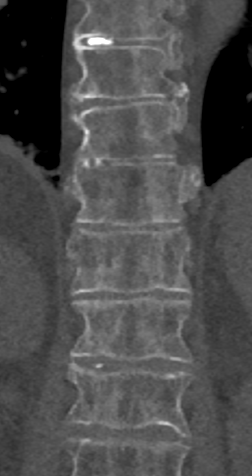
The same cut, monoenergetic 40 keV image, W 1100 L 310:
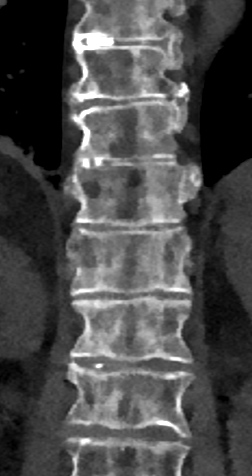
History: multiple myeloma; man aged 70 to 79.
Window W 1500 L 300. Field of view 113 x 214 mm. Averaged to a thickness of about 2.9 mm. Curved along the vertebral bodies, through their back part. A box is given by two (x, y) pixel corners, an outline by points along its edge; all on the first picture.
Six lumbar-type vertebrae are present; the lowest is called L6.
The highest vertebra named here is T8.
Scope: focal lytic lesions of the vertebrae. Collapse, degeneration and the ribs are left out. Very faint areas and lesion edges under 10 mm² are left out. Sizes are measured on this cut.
Top picture: coronal CT reformat of the spine, conventional reconstruction; low-dose, no contrast.
The image shows T8 to L3.
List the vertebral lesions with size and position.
| Label | Size on this cut | Position |
|---|---|---|
| lytic lesion | 15 by 9 mm | outline (85, 53) (93, 53) (97, 58) (102, 57) (109, 59) (108, 69) (110, 75) (94, 73) (95, 71) (90, 66) (95, 64) (92, 61) (87, 62) (83, 55) |
| lytic lesion | 5 by 3 mm | (159, 81)-(166, 90) |
| lytic lesion | 10 by 8 mm | (81, 179)-(100, 197) |
| lytic lesion | 14 by 8 mm | in 2 parts (size of the first), outline (127, 194) (136, 194) (137, 196) (137, 210) (130, 221) (127, 221) (125, 218) (118, 218) (116, 213) (116, 210) (126, 203) and (126, 169)-(141, 186) |
| lytic lesion | 7 by 3 mm | (163, 388)-(178, 395) |
| lytic lesion | partly shown | (164, 455)-(177, 475) |